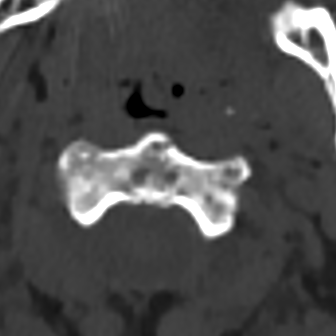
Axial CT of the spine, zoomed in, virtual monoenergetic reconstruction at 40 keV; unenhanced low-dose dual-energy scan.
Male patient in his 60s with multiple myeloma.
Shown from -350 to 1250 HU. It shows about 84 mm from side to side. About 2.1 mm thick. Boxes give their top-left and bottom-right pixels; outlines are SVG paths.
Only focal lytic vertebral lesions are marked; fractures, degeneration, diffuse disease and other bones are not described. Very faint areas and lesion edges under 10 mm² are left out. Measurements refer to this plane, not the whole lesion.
The slice passes through C2.
The vertebra's cross-section is at x1=59 y1=134 x2=249 y2=234.
Recorded lesions:
Osteolytic lesion, 12 by 7 mm, at x1=130 y1=157 x2=175 y2=183.